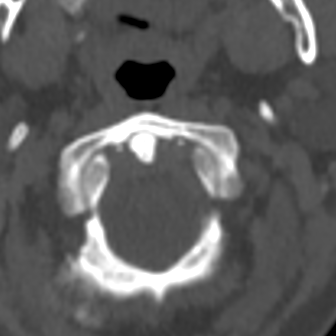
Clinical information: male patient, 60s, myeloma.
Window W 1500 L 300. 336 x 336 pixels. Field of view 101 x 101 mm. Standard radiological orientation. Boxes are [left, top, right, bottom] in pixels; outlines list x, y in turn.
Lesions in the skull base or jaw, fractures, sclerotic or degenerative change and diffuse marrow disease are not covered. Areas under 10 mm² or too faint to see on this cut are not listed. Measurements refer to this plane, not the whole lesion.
Spine CT, axial close-up, conventional image; low-dose technique without contrast.
The slice cuts parts of C1 and C2.
The vertebra's cross-section is at [58, 113, 242, 216].
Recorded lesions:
No focal lytic lesion is marked on this image.